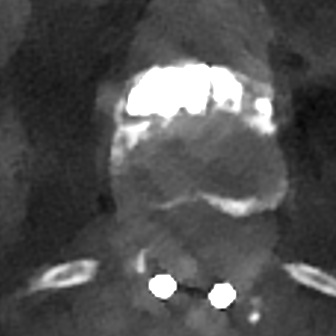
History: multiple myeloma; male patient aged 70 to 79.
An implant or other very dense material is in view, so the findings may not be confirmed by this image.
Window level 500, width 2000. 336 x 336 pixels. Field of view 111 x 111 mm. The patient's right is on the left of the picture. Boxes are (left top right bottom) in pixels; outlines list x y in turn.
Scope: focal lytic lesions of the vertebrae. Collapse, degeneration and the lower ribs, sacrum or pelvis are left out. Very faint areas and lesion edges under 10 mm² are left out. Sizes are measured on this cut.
Axial CT of the spine, zoomed in, 40 keV virtual monoenergetic image; low-dose, no contrast.
Thoracic and lumbar spine.
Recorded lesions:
No lytic lesion is recorded on this cut.